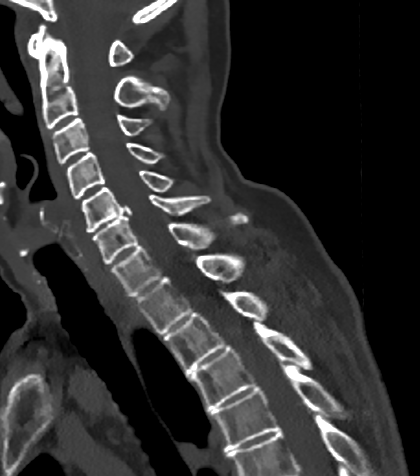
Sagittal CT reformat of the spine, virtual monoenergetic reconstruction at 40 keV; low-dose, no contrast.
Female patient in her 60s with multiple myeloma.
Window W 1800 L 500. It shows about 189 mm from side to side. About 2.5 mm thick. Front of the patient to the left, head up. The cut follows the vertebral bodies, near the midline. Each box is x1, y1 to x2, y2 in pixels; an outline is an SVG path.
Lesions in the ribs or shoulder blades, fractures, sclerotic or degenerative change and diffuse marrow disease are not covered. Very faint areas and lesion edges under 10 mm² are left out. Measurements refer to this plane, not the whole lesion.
The image shows C1 to T5.
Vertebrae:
C1: x1=27 y1=26 x2=133 y2=65; C2: x1=38 y1=36 x2=168 y2=128; C3: x1=52 y1=114 x2=151 y2=162; C4: x1=66 y1=144 x2=162 y2=197; C5: x1=81 y1=171 x2=173 y2=231; C6: x1=93 y1=195 x2=209 y2=263; C7: x1=111 y1=214 x2=247 y2=296; T1: x1=138 y1=255 x2=242 y2=334; T2: x1=165 y1=291 x2=267 y2=374; T3: x1=189 y1=323 x2=310 y2=409; T4: x1=212 y1=364 x2=341 y2=451; T5: x1=228 y1=416 x2=378 y2=475
Spine lesions on this image:
Osteolytic lesion, 9 by 6 mm, at x1=48 y1=87 x2=65 y2=101. Osteolytic lesion, 4 by 3 mm, at x1=94 y1=212 x2=100 y2=220. 13 by 5 mm osteolytic lesion, at x1=175 y1=338 x2=194 y2=364. 14 by 4 mm osteolytic lesion, at x1=193 y1=318 x2=214 y2=343. Osteolytic lesion, 11 by 4 mm, at x1=202 y1=373 x2=216 y2=394. Osteolytic lesion, 10 by 4 mm, at x1=275 y1=345 x2=293 y2=356. 12 by 4 mm osteolytic lesion, at x1=228 y1=416 x2=236 y2=441. Osteolytic lesion, 5 by 4 mm, in 2 parts (size of the first), x1=280 y1=460 x2=289 y2=469 and x1=281 y1=441 x2=286 y2=451.
In all, eight osteolytic lesions on this image. Largest: 14 by 4 mm.